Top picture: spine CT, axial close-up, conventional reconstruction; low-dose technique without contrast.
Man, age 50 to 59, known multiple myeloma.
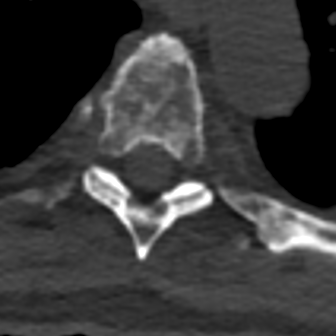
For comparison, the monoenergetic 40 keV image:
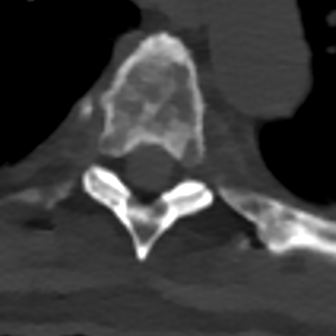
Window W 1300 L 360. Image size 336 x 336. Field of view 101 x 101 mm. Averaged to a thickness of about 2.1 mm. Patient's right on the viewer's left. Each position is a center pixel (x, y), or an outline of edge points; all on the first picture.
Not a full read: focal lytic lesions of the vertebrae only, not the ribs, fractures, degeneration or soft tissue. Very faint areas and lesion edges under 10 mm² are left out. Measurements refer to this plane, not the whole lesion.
Thoracic spine.
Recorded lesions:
10 x 6 mm osteolytic lesion, in 3 parts (size of the first), center (180, 104), center (130, 107) and center (177, 75).
In all, one osteolytic lesion on this image.